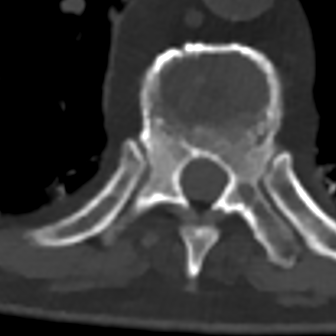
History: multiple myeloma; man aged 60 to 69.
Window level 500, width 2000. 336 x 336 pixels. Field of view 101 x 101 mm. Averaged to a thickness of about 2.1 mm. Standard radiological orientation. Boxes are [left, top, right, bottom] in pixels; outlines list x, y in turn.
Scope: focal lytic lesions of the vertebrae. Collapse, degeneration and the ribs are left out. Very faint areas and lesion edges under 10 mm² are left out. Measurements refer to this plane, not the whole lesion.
Spine CT, axial close-up, 40 keV virtual monoenergetic image; non-contrast, dual-layer spectral CT.
The slice lies in the thoracic spine.
The vertebra's cross-section is at [137, 44, 298, 264].
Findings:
Osteolytic lesion, 3.3 x 2.2 cm, outline [203, 54, 239, 54, 261, 72, 269, 100, 252, 123, 248, 111, 217, 126, 187, 127, 174, 109, 163, 116, 163, 74].
Osteolytic lesion, 0.6 x 0.4 cm, at [238, 184, 253, 201].